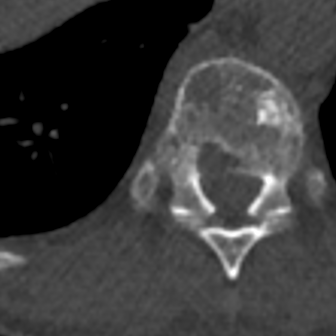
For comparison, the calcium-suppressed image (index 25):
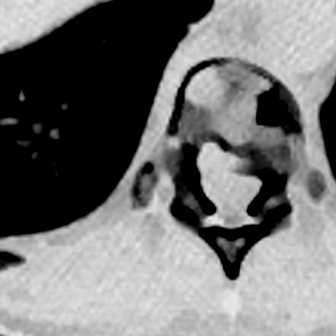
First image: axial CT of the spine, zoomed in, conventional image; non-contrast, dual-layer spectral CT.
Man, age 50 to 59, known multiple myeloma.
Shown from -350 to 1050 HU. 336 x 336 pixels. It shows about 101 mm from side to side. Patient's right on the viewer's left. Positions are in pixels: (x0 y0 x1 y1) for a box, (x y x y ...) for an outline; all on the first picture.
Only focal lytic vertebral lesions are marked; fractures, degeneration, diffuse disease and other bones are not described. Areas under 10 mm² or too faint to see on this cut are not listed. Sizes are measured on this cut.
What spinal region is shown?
The slice lies in the thoracic spine.
Levels in the slice: T10 and T11.
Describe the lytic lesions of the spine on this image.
- Osteolytic lesion, 14 by 10 mm, at (187 67 220 111).